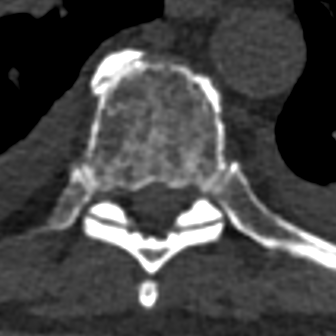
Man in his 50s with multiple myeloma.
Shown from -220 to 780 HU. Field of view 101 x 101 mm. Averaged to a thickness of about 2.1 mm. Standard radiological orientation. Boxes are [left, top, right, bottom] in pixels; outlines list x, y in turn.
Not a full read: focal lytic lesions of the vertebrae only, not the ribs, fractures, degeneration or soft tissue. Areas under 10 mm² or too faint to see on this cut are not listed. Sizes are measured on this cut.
Spine CT, axial close-up, conventional image; low-dose, no contrast.
Region: thoracic spine.
Vertebra: [82, 49, 224, 273].
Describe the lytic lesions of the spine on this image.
| Label | Size on this cut | Position |
|---|---|---|
| lytic lesion | 14 mm | in 4 parts (size of the first), [98, 113, 129, 159], outline [150, 71, 177, 74, 185, 81, 186, 91, 198, 100, 198, 104, 192, 108, 191, 117, 187, 117, 178, 105, 166, 104, 171, 100, 174, 85, 162, 85, 161, 78, 150, 76], [111, 84, 144, 105] and [203, 144, 214, 159] |
| lytic lesion | 8 mm | [165, 144, 179, 168] |